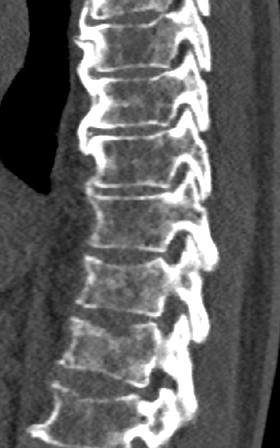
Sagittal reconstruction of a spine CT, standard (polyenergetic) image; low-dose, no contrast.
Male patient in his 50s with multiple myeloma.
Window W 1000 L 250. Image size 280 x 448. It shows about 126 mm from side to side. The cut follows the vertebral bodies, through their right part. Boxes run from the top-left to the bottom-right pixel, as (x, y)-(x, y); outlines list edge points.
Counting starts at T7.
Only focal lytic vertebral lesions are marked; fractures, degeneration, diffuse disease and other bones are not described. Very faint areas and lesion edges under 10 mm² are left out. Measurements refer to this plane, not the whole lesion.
The image shows T7 to L2.
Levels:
T7: (85, 0)-(209, 18); T8: (77, 0)-(211, 71); T9: (77, 54)-(209, 135); T10: (79, 109)-(209, 197); T11: (86, 171)-(218, 269); T12: (77, 238)-(209, 342); L1: (58, 315)-(197, 415); L2: (27, 382)-(178, 447)
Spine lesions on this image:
Lytic lesion, 0.6 x 0.3 cm, at (124, 1)-(133, 10). 2.4 x 1.6 cm lytic lesion, in 2 parts (size of the first), outline (151, 27) (156, 27) (157, 32) (150, 37) (150, 42) (144, 52) (150, 56) (147, 62) (124, 62) (121, 41) (107, 42) (105, 34) (109, 28) (115, 29) (117, 36) (120, 37) (124, 28) (135, 28) (137, 31) (141, 31) and (105, 48)-(119, 65); attenuation near 60 HU. Lytic lesion, 2.4 x 1.3 cm, in 3 parts (size of the first), outline (164, 91) (167, 91) (167, 94) (171, 96) (171, 103) (164, 103) (161, 97) (154, 99) (154, 119) (142, 117) (137, 121) (128, 121) (122, 117) (120, 113) (122, 108) (141, 108) (145, 105) (145, 92) (154, 93) (158, 96), outline (117, 83) (136, 83) (143, 88) (141, 91) (130, 95) (126, 99) (120, 99) (113, 91) (113, 85) and (160, 108)-(169, 120); attenuation near 70 HU. 3.3 x 1.9 cm lytic lesion, outline (163, 134) (169, 135) (169, 143) (177, 151) (177, 155) (169, 157) (171, 164) (167, 169) (161, 172) (147, 170) (147, 166) (154, 164) (152, 162) (134, 158) (131, 161) (134, 181) (118, 180) (115, 163) (117, 150) (113, 149) (107, 155) (105, 146) (122, 140) (143, 140) (151, 143) (150, 150) (156, 153) (164, 145); attenuation near 70 HU. Lytic lesion, 2.8 x 2.0 cm, outline (116, 200) (147, 200) (150, 203) (147, 210) (156, 212) (160, 216) (157, 226) (153, 227) (153, 224) (146, 219) (139, 219) (137, 221) (140, 224) (137, 226) (146, 234) (157, 235) (159, 237) (158, 245) (146, 245) (138, 230) (131, 233) (118, 233) (109, 239) (107, 238) (113, 228) (113, 215) (109, 210); attenuation near 60 HU. 1.8 x 1.1 cm lytic lesion, in 2 parts (size of the first), outline (126, 271) (131, 271) (133, 275) (141, 278) (145, 278) (147, 275) (158, 276) (160, 272) (162, 272) (164, 279) (160, 279) (158, 283) (143, 283) (141, 290) (137, 295) (133, 295) (126, 286) (124, 280) and (96, 266)-(119, 277); attenuation near 120 HU. 0.5 x 0.3 cm lytic lesion, at (75, 343)-(83, 351). Lytic lesion, 1.1 x 0.8 cm, at (103, 355)-(126, 371); attenuation near 90 HU. 3.8 x 2.0 cm lytic lesion, outline (63, 402) (74, 402) (72, 410) (82, 414) (82, 420) (92, 418) (94, 404) (117, 402) (133, 411) (133, 426) (123, 431) (107, 431) (104, 443) (99, 446) (91, 444) (88, 433) (84, 435) (83, 444) (73, 443) (73, 438) (69, 435) (57, 438) (50, 426) (64, 411) (61, 408); attenuation near 80 HU.
Total: nine lytic lesions. Largest: 3.8 x 2.0 cm.